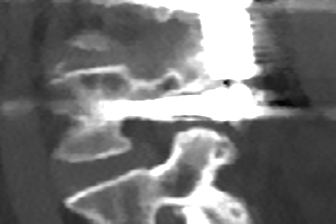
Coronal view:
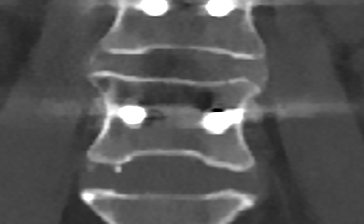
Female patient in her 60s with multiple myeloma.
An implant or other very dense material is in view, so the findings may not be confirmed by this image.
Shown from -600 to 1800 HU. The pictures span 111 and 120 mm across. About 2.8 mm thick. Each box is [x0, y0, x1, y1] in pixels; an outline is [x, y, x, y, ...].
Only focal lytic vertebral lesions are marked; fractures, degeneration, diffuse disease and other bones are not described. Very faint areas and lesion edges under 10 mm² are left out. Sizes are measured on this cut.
Sagittal and coronal CT close-ups of one vertebra, virtual monoenergetic reconstruction at 40 keV; unenhanced low-dose dual-energy scan.
Lumbar spine.
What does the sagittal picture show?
- Lytic lesion, 5 x 4 mm, at [82, 75, 97, 88].
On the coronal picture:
- Lytic lesion, 4 x 4 mm, at [98, 78, 109, 90].
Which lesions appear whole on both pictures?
The lesion at [82, 75, 97, 88] (sagittal) is the one at [98, 78, 109, 90] (coronal): 5 mm front to back, 4 mm side to side, 4 mm tall.